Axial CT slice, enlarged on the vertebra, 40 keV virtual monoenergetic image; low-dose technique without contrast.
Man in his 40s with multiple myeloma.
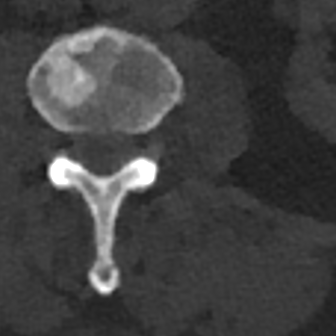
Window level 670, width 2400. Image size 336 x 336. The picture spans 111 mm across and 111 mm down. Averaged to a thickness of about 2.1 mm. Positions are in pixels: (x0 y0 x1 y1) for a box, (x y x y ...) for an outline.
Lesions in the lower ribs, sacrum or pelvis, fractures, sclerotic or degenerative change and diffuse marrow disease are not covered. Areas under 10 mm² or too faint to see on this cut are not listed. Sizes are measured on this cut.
The slice lies in the lumbar spine.
The vertebra's cross-section is at (26 28 182 293).
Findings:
No lytic lesion is recorded on this cut.